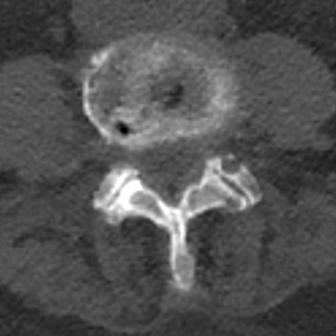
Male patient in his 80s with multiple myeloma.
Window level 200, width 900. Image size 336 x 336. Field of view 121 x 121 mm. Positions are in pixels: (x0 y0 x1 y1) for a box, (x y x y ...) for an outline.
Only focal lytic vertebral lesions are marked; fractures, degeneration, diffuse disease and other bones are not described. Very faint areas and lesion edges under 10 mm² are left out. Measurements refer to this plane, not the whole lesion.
Transverse CT image centered on the spine, monoenergetic 80 keV image; low-dose, no contrast.
The slice lies in the lumbar spine.
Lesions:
Lytic lesion, 5 x 3 mm, at (116 123 127 133).
Summary: one lytic lesion.